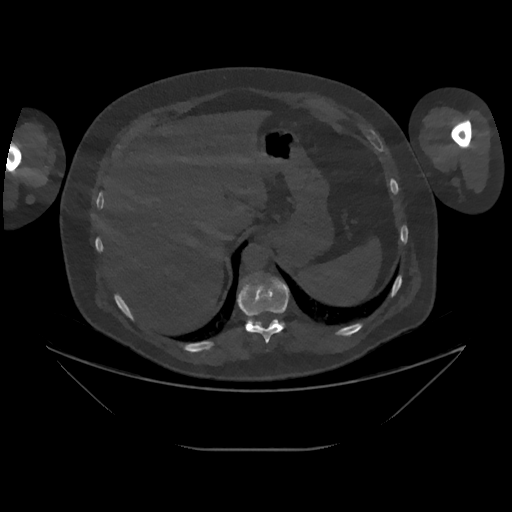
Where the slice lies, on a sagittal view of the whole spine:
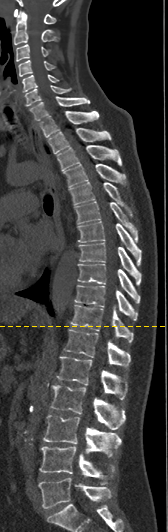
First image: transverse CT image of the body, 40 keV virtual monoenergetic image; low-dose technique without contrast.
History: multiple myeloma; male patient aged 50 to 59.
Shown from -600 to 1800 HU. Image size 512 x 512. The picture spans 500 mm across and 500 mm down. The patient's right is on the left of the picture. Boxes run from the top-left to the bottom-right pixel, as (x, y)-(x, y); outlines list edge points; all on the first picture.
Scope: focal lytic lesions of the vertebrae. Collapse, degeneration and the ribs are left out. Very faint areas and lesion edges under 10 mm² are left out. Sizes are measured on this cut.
Level: T11.
Findings:
No lytic lesion is recorded on this cut.